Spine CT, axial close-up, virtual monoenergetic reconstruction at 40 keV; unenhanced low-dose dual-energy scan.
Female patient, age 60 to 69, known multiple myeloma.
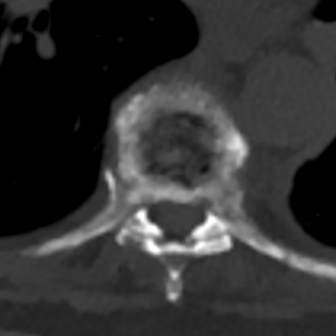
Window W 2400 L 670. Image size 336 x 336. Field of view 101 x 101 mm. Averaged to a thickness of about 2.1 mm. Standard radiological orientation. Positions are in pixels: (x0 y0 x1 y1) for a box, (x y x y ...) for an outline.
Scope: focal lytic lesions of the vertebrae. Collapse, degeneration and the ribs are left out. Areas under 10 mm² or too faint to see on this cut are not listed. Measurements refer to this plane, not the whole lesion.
The slice lies in the thoracic spine.
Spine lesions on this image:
No lytic lesion was outlined on this cut.